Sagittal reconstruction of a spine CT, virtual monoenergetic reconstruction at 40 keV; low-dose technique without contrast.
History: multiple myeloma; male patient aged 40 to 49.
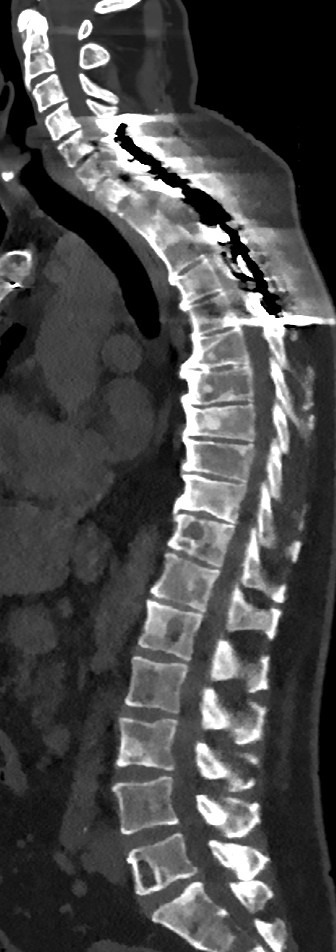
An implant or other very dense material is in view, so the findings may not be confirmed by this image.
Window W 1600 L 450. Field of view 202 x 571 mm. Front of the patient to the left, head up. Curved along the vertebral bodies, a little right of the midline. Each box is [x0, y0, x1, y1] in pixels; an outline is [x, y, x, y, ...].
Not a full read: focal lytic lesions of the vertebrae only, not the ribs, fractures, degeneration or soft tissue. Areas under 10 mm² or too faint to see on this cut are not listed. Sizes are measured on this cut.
The image shows C1 to L5.
Levels:
C1: [17, 10, 91, 39]; C2: [24, 11, 109, 84]; C3: [33, 73, 117, 110]; C4: [46, 99, 115, 139]; C5: [58, 116, 120, 166]; C6: [76, 133, 131, 190]; C7: [97, 160, 145, 210]; T1: [118, 181, 160, 232]; T2: [142, 195, 188, 257]; T3: [162, 226, 229, 280]; T4: [170, 257, 245, 307]; T5: [183, 292, 283, 336]; T6: [181, 320, 310, 394]; T7: [180, 362, 312, 422]; T8: [183, 400, 288, 452]; T9: [183, 437, 302, 526]; T10: [173, 475, 299, 561]; T11: [168, 515, 284, 602]; T12: [151, 553, 279, 639]; L1: [138, 600, 268, 692]; L2: [125, 657, 265, 744]; L3: [116, 718, 258, 790]; L4: [113, 777, 258, 837]; L5: [128, 833, 268, 894]
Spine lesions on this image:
Focal lytic lesion, 6 mm, at [30, 53, 36, 61]. 12 mm focal lytic lesion, at [201, 302, 219, 314]. Focal lytic lesion, 7 mm, at [178, 541, 188, 546]. 13 mm focal lytic lesion, at [183, 522, 203, 539]. 11 mm focal lytic lesion, at [196, 581, 205, 598]. 14 mm focal lytic lesion, at [165, 618, 182, 641]. Focal lytic lesion, 17 mm, at [138, 860, 155, 887].
Total: seven focal lytic lesions. The largest measures 17 mm.